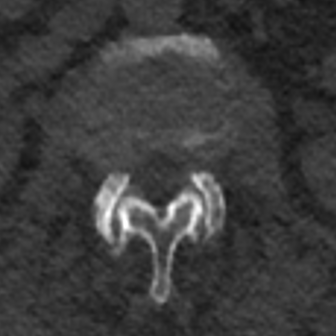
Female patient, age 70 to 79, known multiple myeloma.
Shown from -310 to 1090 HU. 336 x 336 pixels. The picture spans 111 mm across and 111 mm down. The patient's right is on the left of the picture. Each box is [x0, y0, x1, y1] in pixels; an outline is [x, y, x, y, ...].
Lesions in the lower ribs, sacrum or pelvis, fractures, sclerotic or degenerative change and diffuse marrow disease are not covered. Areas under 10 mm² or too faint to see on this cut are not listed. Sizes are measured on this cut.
Spine CT, axial close-up, standard (polyenergetic) image; non-contrast, dual-layer spectral CT.
The slice lies in the lumbar spine.
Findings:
No lytic lesion was outlined on this cut.